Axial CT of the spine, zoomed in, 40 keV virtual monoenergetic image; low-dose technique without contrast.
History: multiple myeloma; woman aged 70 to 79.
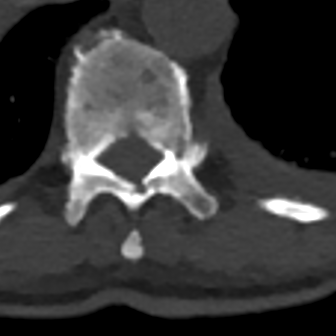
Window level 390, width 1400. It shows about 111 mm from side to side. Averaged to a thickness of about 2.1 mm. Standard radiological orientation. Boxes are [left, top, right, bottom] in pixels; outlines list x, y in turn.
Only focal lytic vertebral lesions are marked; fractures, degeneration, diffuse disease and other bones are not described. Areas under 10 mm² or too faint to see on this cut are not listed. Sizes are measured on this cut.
Region: thoracic spine.
The vertebra's cross-section is at [65, 33, 218, 222].
Recorded lesions:
5 by 4 mm focal lytic lesion, at [142, 69, 156, 83]. 6 by 2 mm focal lytic lesion, at [177, 140, 182, 157].
In all, two focal lytic lesions on this image.